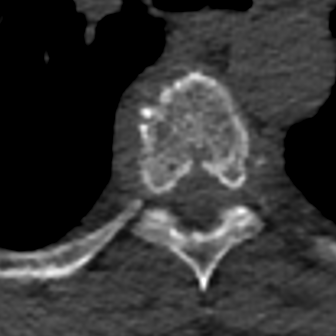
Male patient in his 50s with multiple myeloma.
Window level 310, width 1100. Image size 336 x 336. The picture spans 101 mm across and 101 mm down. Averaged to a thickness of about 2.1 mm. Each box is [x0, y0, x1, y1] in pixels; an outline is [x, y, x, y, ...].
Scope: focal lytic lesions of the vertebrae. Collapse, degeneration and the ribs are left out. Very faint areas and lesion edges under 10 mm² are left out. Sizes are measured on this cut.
Spine CT, axial close-up, conventional image; low-dose, no contrast.
Region: thoracic spine.
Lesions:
- 6 x 4 mm osteolytic lesion, at [155, 122, 169, 140].